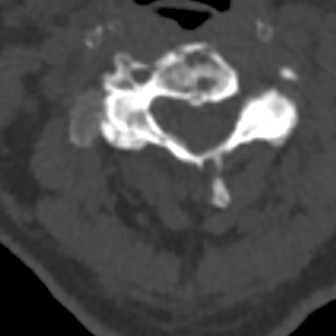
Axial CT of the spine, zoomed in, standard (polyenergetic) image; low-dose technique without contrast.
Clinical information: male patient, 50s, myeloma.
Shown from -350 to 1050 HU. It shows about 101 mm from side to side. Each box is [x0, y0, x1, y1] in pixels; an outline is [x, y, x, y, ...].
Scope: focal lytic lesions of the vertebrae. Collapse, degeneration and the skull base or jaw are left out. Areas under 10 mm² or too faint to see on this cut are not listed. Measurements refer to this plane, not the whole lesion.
The slice lies in the cervical spine.
Vertebra: [70, 42, 298, 206].
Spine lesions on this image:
Lytic lesion, 7 by 4 mm, at [185, 52, 209, 66]. Lytic lesion, 6 by 4 mm, at [197, 77, 215, 89].
In all, two lytic lesions on this image. The largest measures 7 by 4 mm.